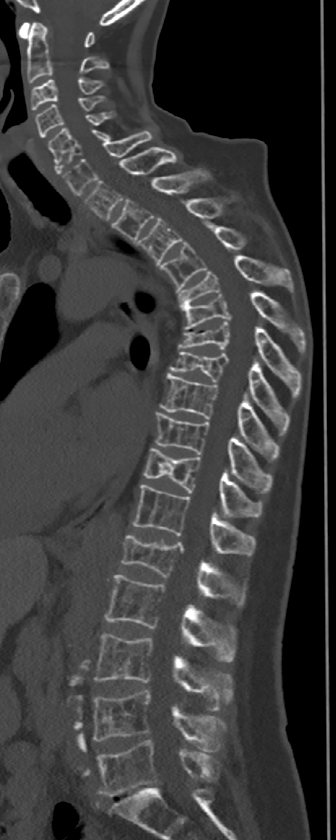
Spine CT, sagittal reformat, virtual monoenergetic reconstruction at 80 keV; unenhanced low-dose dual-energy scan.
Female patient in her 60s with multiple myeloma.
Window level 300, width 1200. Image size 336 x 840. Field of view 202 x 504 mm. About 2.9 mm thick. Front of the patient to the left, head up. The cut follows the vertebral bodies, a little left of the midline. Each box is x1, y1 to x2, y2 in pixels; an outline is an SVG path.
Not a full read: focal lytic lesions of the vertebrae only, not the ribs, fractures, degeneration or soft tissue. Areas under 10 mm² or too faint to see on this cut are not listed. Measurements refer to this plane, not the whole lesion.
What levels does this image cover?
Vertebrae in view: C1 to L5.
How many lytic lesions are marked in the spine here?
20 focal lytic lesions.
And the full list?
14 by 8 mm focal lytic lesion, at x1=31 y1=41 x2=44 y2=63.
6 by 4 mm focal lytic lesion, at x1=46 y1=89 x2=52 y2=97.
16 by 11 mm focal lytic lesion, at x1=71 y1=164 x2=92 y2=189.
12 by 9 mm focal lytic lesion, at x1=120 y1=217 x2=137 y2=236.
9 by 5 mm focal lytic lesion, at x1=154 y1=240 x2=161 y2=253.
16 by 12 mm focal lytic lesion, in 2 parts (size of the first), x1=168 y1=263 x2=194 y2=283 and x1=186 y1=252 x2=194 y2=258.
5 by 3 mm focal lytic lesion, at x1=216 y1=305 x2=221 y2=312.
6 by 5 mm focal lytic lesion, at x1=215 y1=332 x2=222 y2=340.
5 by 4 mm focal lytic lesion, at x1=186 y1=357 x2=192 y2=363.
16 by 8 mm focal lytic lesion, at x1=176 y1=386 x2=194 y2=406.
15 by 9 mm focal lytic lesion, in 3 parts (size of the first), x1=161 y1=420 x2=176 y2=441, x1=196 y1=427 x2=204 y2=448 and x1=189 y1=427 x2=194 y2=432.
10 by 6 mm focal lytic lesion, in 2 parts (size of the first), x1=174 y1=464 x2=184 y2=479 and x1=151 y1=458 x2=161 y2=474.
21 by 8 mm focal lytic lesion, in 2 parts (size of the first), x1=140 y1=490 x2=155 y2=523 and x1=154 y1=509 x2=163 y2=523.
7 by 4 mm focal lytic lesion, at x1=151 y1=552 x2=158 y2=562.
17 by 6 mm focal lytic lesion, in 4 parts (size of the first), x1=128 y1=592 x2=143 y2=616, x1=116 y1=586 x2=124 y2=612, x1=145 y1=610 x2=153 y2=620 and x1=154 y1=591 x2=160 y2=598.
11 by 5 mm focal lytic lesion, in 2 parts (size of the first), x1=132 y1=659 x2=139 y2=676 and x1=119 y1=642 x2=124 y2=648.
17 by 7 mm focal lytic lesion, in 3 parts (size of the first), x1=133 y1=703 x2=144 y2=730, x1=112 y1=703 x2=121 y2=720 and x1=124 y1=699 x2=132 y2=710.
15 by 12 mm focal lytic lesion, at x1=105 y1=757 x2=124 y2=781.
14 by 6 mm focal lytic lesion, at x1=138 y1=747 x2=148 y2=769.
9 by 4 mm focal lytic lesion, at x1=189 y1=761 x2=199 y2=774.